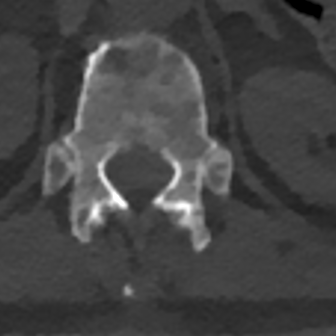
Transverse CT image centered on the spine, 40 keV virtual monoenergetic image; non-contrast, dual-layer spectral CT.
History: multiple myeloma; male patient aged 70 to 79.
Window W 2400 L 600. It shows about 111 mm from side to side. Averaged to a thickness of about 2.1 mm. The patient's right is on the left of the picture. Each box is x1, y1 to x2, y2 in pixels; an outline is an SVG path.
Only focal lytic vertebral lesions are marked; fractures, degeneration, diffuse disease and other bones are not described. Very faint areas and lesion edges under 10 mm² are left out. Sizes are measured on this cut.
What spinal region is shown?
Thoracic spine.
This is T12.
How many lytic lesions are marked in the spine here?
One osteolytic lesion.
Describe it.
Osteolytic lesion, 12 by 8 mm, outline M114 47L129 50L130 68L123 72H102L101 64L104 57L108 50Z.